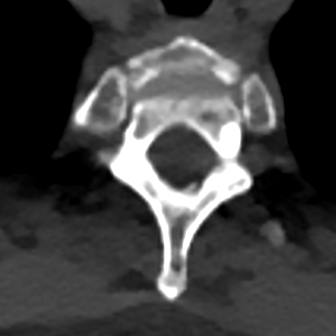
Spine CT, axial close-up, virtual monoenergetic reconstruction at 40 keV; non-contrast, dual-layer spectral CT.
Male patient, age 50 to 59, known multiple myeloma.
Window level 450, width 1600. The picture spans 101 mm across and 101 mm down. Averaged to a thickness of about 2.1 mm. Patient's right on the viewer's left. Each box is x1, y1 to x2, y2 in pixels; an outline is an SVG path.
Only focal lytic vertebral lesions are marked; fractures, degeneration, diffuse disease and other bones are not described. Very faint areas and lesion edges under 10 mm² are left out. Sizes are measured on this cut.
The slice lies in the thoracic spine.
The slice cuts parts of T1 and T2.
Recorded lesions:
| Label | Size on this cut | Position |
|---|---|---|
| osteolytic lesion | 9 x 4 mm | x1=161 y1=49 x2=188 y2=61 |
| osteolytic lesion | 7 x 3 mm | x1=136 y1=116 x2=147 y2=137 |
| osteolytic lesion | 5 x 2 mm | x1=202 y1=113 x2=217 y2=121 |